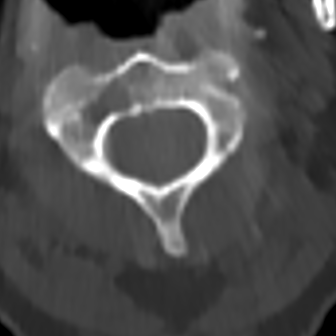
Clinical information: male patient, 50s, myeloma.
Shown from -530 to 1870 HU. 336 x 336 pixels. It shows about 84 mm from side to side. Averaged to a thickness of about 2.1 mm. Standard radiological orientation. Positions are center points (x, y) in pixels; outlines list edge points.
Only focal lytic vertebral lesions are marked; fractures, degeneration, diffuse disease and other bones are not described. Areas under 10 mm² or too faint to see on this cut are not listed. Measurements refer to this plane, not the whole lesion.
Transverse CT image centered on the spine, monoenergetic 40 keV image; non-contrast, dual-layer spectral CT.
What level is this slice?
This is C2.
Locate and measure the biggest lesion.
- 12 mm focal lytic lesion, outline (115, 82) (119, 82) (124, 90) (124, 106) (111, 108) (99, 123) (92, 123) (88, 105).